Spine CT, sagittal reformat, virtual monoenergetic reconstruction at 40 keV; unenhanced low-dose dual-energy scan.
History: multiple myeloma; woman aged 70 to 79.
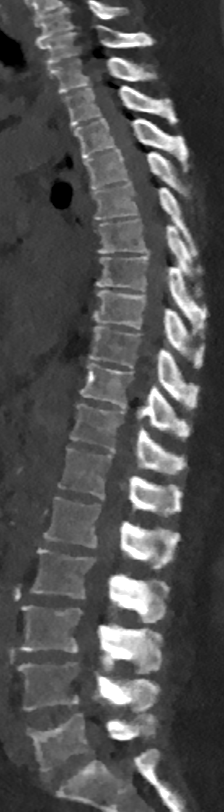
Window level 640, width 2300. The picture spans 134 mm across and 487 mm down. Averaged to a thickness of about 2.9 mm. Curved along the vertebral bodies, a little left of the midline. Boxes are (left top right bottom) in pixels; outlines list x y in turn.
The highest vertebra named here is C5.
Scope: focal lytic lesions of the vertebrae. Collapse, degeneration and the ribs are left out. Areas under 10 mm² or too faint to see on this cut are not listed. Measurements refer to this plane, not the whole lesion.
The image shows C5 to L5.
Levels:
C5: (26 0 62 22); C6: (35 0 128 40); C7: (38 25 152 64); T1: (49 57 155 93); T2: (64 86 177 125); T3: (74 119 187 169); T4: (85 149 178 189); T5: (92 182 196 259); T6: (98 219 200 296); T7: (97 257 206 323); T8: (93 291 205 367); T9: (90 327 198 408); T10: (80 364 190 438); T11: (70 404 185 473); T12: (58 448 182 515); L1: (44 497 178 567); L2: (31 549 167 623); L3: (20 605 161 672); L4: (18 662 158 711); L5: (27 714 156 770)
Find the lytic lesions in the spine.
- Osteolytic lesion, 6 x 3 mm, at (40 1 45 9).
- Osteolytic lesion, 5 x 3 mm, at (87 139 92 146).
- Osteolytic lesion, 12 x 9 mm, at (109 263 123 280).